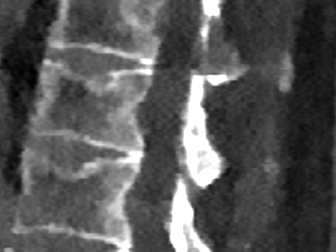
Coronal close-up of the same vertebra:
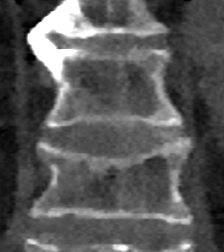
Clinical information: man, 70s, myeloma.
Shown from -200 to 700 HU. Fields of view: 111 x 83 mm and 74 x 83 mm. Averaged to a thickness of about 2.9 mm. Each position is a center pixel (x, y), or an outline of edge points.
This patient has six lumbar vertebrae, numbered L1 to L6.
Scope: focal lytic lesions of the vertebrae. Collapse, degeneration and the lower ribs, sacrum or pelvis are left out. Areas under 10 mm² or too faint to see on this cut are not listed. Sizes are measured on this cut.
Spine CT, one level in sagittal and coronal reformats, monoenergetic 40 keV image; non-contrast, dual-layer spectral CT.
Thoracic and lumbar spine.
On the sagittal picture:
- Focal lytic lesion, 14 x 10 mm, at center (93, 26).
- Focal lytic lesion, 15 x 10 mm, at center (73, 94).
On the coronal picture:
- Focal lytic lesion, 18 x 13 mm, seen as 2 separate areas, of which the first was measured, center (95, 79) and center (135, 78).
- Focal lytic lesion, 12 x 9 mm, at center (101, 193).